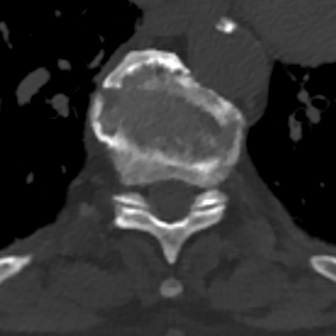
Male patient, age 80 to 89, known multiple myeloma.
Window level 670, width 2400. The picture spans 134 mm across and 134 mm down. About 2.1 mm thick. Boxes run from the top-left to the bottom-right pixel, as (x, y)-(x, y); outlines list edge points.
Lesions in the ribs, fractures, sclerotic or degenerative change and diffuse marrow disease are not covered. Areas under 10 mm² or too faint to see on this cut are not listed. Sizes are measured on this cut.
Transverse CT image centered on the spine, 40 keV virtual monoenergetic image; non-contrast, dual-layer spectral CT.
Thoracic spine.
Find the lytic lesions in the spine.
No lytic lesion was outlined on this cut.